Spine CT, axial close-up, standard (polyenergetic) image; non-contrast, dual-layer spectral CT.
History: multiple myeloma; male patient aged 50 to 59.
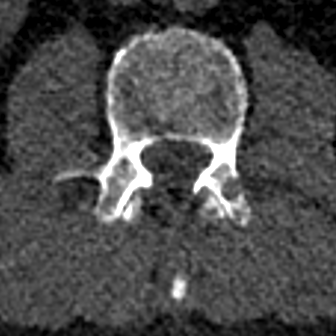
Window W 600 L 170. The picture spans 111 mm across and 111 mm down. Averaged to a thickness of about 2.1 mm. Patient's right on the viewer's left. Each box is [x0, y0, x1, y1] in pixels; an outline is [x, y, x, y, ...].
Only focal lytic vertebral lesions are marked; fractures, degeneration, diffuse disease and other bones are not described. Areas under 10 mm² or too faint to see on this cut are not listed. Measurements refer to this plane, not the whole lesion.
Lumbar spine.
The vertebra's cross-section is at [56, 29, 252, 223].
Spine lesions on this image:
16 x 6 mm focal osteolytic lesion, at [120, 65, 140, 113]; about 50 HU inside. 12 x 6 mm focal osteolytic lesion, at [141, 115, 175, 134]; about 20 HU inside. Focal osteolytic lesion, 4 x 3 mm, at [225, 184, 234, 196].
Summary: three focal osteolytic lesions. Largest: 16 x 6 mm.